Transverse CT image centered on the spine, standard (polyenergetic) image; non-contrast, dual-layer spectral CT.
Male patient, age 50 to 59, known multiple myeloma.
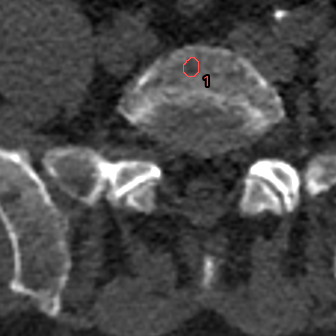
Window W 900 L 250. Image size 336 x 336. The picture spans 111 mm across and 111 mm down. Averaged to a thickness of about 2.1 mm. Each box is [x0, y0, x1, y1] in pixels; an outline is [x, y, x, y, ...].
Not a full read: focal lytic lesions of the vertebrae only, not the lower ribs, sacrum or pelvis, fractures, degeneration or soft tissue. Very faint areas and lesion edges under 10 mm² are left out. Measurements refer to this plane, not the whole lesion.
Lumbar spine.
Level: L5.
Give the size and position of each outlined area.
1. Lytic lesion, 6 x 4 mm, at [184, 58, 197, 75].